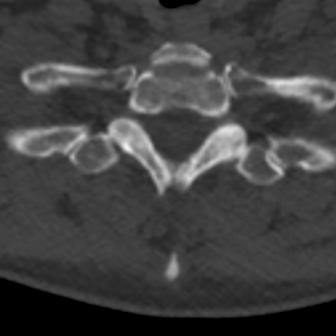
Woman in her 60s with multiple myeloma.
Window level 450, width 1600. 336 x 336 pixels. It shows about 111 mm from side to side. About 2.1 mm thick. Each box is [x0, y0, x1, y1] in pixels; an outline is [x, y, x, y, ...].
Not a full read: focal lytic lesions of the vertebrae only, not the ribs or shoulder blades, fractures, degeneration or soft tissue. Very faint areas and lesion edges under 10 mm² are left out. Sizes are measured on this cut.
Spine CT, axial close-up, conventional image; non-contrast, dual-layer spectral CT.
Cervical and thoracic spine.
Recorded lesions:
No lytic lesion was outlined on this cut.